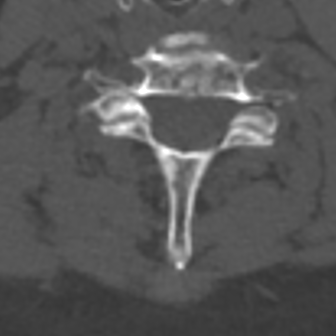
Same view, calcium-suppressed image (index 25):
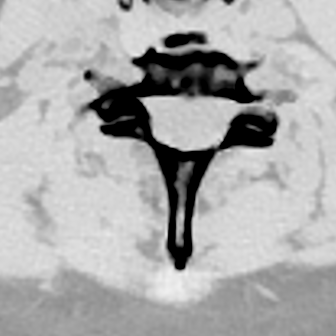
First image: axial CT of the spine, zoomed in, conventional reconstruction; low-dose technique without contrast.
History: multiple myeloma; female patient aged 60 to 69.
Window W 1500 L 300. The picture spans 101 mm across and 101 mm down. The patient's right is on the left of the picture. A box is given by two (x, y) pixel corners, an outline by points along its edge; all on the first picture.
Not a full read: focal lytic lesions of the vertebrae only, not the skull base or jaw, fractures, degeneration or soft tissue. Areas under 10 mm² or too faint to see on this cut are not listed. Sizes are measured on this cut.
Region: cervical spine.
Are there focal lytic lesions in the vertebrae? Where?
6 x 3 mm focal osteolytic lesion, at (217, 68)-(235, 79).
Summary: one focal osteolytic lesion.